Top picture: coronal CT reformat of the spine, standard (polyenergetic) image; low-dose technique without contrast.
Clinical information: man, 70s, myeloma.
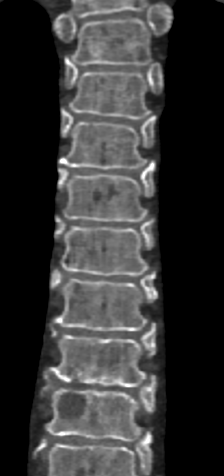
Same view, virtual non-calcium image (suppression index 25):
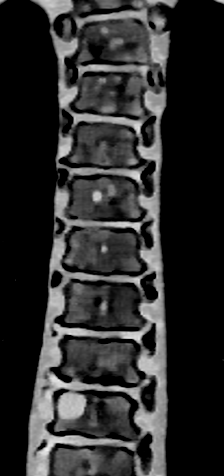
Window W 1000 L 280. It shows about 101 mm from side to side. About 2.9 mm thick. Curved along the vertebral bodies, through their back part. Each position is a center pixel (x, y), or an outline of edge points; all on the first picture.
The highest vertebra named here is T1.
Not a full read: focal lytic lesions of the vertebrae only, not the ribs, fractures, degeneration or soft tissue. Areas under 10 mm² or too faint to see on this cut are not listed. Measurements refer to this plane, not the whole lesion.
The image shows T1 to T10.
Lesions:
7 x 3 mm focal lytic lesion, at center (96, 196). 7 x 5 mm focal lytic lesion, at center (113, 192). Focal lytic lesion, 14 x 11 mm, at center (71, 405). Partly shown focal lytic lesion, at center (80, 471).
Total: four focal lytic lesions.